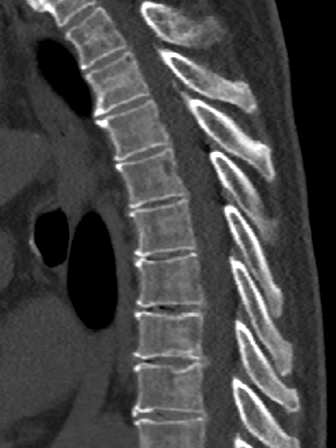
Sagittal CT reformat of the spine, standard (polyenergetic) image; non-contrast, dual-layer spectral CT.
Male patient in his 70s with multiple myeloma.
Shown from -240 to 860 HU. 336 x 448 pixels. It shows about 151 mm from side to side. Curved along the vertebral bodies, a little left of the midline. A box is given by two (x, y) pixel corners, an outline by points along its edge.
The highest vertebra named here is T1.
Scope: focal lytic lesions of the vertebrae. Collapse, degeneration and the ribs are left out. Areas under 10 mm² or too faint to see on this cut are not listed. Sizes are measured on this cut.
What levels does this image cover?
Levels shown: T1 to T10.
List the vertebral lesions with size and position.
Focal lytic lesion, 6 mm, at (164, 161)-(171, 174).